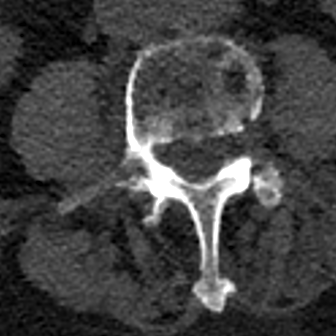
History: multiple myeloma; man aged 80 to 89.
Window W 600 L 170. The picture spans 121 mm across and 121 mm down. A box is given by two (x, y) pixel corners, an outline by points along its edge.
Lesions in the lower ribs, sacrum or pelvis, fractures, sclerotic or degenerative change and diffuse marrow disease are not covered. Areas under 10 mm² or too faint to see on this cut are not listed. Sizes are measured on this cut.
Transverse CT image centered on the spine, 80 keV virtual monoenergetic image; non-contrast, dual-layer spectral CT.
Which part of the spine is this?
Lumbar spine.
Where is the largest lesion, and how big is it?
Focal lytic lesion, 0.9 x 0.7 cm, at (225, 70)-(245, 93).
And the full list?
Focal lytic lesion, 0.7 x 0.6 cm, at (208, 42)-(225, 58).
Focal lytic lesion, 0.9 x 0.7 cm, at (225, 70)-(245, 93).